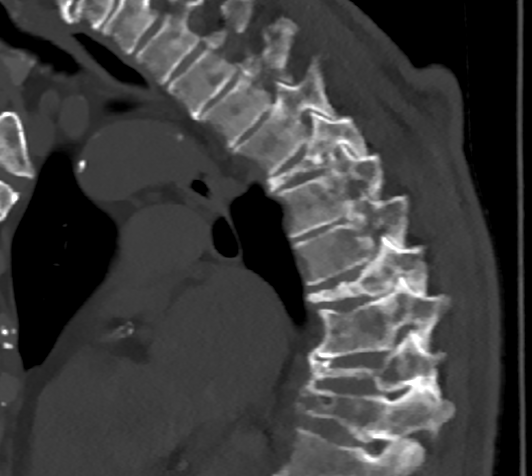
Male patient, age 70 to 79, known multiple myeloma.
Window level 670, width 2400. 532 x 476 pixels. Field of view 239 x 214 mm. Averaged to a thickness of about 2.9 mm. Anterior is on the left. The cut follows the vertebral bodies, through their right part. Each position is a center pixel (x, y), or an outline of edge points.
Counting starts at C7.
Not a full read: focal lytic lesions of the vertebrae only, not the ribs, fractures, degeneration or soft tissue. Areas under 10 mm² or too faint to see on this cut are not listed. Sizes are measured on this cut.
Sagittal CT reformat of the spine, 40 keV virtual monoenergetic image; non-contrast, dual-layer spectral CT.
The image shows C7 to L1.
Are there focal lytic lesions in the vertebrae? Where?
- 8 mm osteolytic lesion, at center (216, 79).
- 6 mm osteolytic lesion, at center (235, 109).
- 11 mm osteolytic lesion, at center (270, 143).
- 9 mm osteolytic lesion, at center (345, 235).
- 4 mm osteolytic lesion, at center (335, 330).
- 16 mm osteolytic lesion, at center (370, 324).
- 18 mm osteolytic lesion, outline (406, 354) (411, 354) (417, 358) (417, 362) (412, 368) (411, 373) (396, 382) (385, 381) (382, 378) (382, 375) (393, 359) (398, 360) (396, 370) (401, 375) (405, 374) (408, 369) (408, 362) (405, 358).
- 15 mm osteolytic lesion, at center (357, 416).